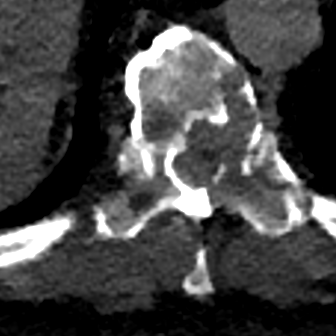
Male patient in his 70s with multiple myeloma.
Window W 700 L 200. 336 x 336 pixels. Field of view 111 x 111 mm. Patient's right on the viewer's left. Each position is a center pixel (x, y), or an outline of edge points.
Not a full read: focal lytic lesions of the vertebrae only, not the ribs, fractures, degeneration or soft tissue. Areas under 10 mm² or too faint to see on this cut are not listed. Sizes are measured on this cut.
Axial CT of the spine, zoomed in, monoenergetic 40 keV image; low-dose, no contrast.
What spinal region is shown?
Region: thoracic spine.
The slice cuts parts of T9 and T10.
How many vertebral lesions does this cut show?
Two osteolytic lesions.
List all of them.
Osteolytic lesion, 12 x 10 mm, outline (150, 108) (166, 111) (178, 120) (177, 128) (167, 138) (147, 138) (142, 125) (150, 116).
Osteolytic lesion, 41 x 23 mm, outline (234, 69) (243, 73) (238, 94) (246, 99) (255, 114) (255, 126) (246, 140) (246, 153) (240, 165) (241, 174) (252, 182) (252, 188) (246, 192) (222, 189) (219, 182) (227, 169) (223, 155) (211, 146) (191, 147) (186, 135) (197, 119) (218, 127) (229, 121) (221, 79).